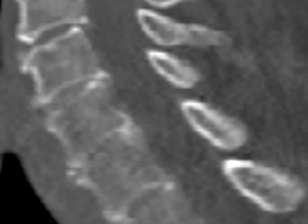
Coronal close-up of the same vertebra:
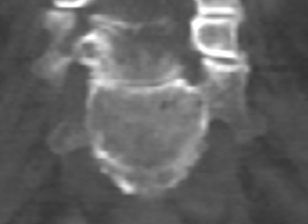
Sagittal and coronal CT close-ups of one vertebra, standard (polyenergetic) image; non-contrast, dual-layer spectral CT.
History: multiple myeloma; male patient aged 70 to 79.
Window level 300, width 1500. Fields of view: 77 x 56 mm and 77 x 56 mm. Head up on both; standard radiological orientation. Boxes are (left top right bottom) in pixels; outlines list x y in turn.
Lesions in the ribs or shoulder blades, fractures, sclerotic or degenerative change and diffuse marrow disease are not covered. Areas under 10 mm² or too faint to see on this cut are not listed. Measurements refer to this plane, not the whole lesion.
The pictures show the cervical and thoracic spine.
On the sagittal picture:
No lytic lesion was outlined on this cut.
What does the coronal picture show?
No lytic lesion is recorded on this cut.